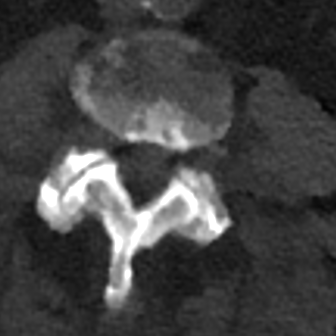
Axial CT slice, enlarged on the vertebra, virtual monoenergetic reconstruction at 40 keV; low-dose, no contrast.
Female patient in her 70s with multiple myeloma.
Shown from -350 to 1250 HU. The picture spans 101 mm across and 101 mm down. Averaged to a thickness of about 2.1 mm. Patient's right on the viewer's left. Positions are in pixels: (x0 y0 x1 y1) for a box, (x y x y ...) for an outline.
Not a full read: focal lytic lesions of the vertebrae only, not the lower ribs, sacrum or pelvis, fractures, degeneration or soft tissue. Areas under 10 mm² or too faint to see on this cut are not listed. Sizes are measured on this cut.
Lumbar spine.
Lesions:
Focal lytic lesion, 11 by 6 mm, at (187 52 220 72).
Total: one focal lytic lesion.